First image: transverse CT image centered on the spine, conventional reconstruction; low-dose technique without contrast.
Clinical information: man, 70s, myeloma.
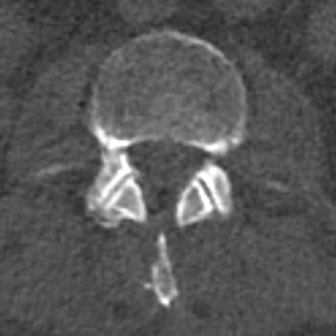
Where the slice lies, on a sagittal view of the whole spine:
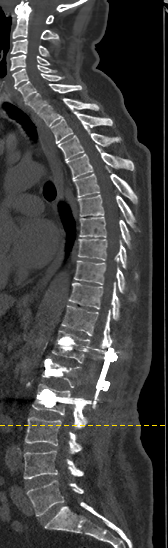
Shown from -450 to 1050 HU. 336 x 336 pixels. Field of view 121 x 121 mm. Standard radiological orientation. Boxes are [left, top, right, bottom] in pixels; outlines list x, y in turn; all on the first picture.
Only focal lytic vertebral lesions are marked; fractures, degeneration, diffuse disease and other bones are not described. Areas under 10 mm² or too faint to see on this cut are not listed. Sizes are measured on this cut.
The slice cuts parts of L2 and L3.
Vertebra: [40, 29, 281, 226].
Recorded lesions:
- 6 mm lytic lesion, at [204, 94, 217, 110].